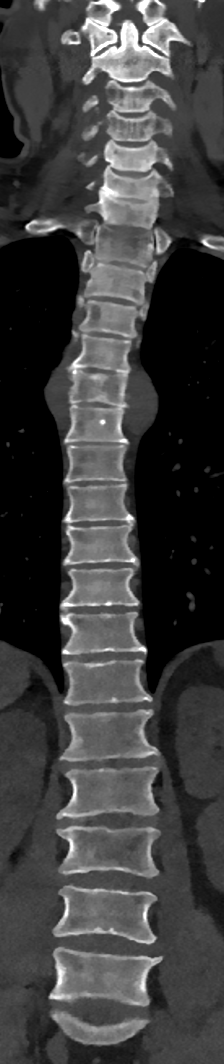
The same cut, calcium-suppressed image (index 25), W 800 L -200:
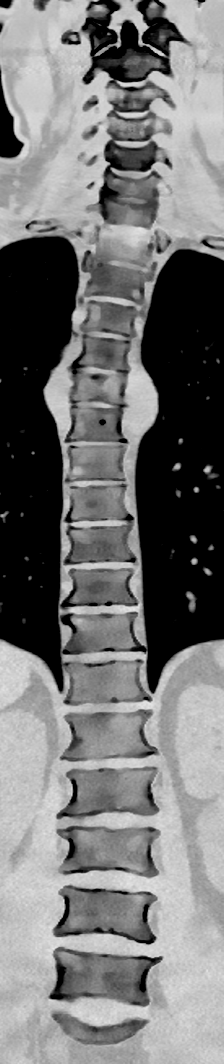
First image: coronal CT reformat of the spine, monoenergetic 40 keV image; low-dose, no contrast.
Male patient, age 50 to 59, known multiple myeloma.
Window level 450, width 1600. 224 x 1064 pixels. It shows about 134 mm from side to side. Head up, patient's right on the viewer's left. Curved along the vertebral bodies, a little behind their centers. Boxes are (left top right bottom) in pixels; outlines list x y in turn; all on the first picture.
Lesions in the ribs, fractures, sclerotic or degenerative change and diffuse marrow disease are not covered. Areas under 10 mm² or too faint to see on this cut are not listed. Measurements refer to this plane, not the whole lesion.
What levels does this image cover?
The image shows C1 to L5.
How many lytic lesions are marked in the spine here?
Six focal lytic lesions.
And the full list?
1.1 x 0.7 cm focal lytic lesion, at (99 88 116 100).
0.6 x 0.4 cm focal lytic lesion, at (143 89 151 95).
0.9 x 0.6 cm focal lytic lesion, at (130 238 142 247).
0.9 x 0.6 cm focal lytic lesion, at (91 305 100 319).
0.6 x 0.3 cm focal lytic lesion, at (80 454 85 462).
1.2 x 0.6 cm focal lytic lesion, at (127 835 142 850).